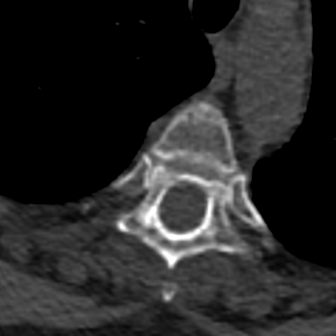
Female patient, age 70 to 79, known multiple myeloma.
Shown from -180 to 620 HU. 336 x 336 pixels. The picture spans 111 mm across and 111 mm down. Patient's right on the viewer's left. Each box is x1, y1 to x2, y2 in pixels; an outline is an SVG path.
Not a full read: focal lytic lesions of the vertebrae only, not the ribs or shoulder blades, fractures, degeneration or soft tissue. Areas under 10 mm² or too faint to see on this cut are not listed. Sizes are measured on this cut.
Spine CT, axial close-up, conventional reconstruction; non-contrast, dual-layer spectral CT.
Region: thoracic spine.
Levels in the slice: T3 and T4.
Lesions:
No lytic lesion is recorded on this cut.